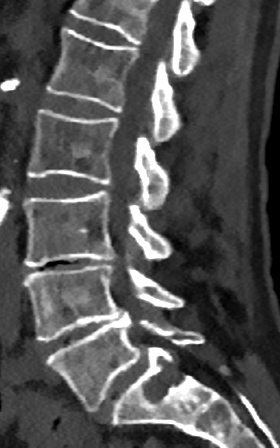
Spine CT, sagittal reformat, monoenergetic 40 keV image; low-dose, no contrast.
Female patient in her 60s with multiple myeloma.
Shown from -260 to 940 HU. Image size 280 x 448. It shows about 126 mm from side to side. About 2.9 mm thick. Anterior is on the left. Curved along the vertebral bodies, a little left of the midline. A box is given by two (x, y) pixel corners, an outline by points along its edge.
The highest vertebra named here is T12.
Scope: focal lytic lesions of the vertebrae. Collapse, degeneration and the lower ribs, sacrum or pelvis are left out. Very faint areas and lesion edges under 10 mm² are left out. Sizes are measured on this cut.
Vertebrae in view: T12 to L5.
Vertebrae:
T12: (70, 0)-(197, 75); L1: (46, 29)-(180, 141); L2: (29, 110)-(167, 209); L3: (25, 191)-(169, 265); L4: (25, 265)-(182, 340); L5: (48, 316)-(199, 411)
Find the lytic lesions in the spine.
Partly visible osteolytic lesion, at (90, 0)-(104, 10). Osteolytic lesion, 8 mm, at (75, 158)-(91, 172). 20 mm osteolytic lesion, at (85, 202)-(104, 245). Osteolytic lesion, 5 mm, at (63, 307)-(72, 315). 10 mm osteolytic lesion, seen as 2 separate areas, of which the first was measured, (89, 280)-(106, 301) and (75, 275)-(84, 282).
In all, five osteolytic lesions on this image.